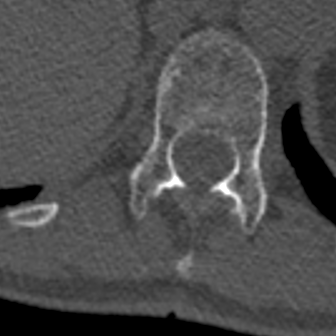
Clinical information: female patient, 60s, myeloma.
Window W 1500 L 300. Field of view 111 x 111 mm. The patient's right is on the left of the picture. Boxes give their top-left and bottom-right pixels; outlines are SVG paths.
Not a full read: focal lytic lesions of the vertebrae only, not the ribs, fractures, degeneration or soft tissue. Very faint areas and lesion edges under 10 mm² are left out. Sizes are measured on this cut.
Axial CT slice, enlarged on the vertebra, conventional image; non-contrast, dual-layer spectral CT.
Region: thoracic spine.
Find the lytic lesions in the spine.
5 x 5 mm focal lytic lesion, at x1=161 y1=124 x2=175 y2=138.
7 x 4 mm focal lytic lesion, at x1=219 y1=57 x2=232 y2=75.